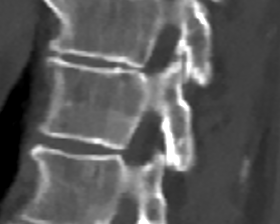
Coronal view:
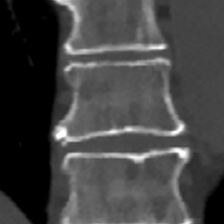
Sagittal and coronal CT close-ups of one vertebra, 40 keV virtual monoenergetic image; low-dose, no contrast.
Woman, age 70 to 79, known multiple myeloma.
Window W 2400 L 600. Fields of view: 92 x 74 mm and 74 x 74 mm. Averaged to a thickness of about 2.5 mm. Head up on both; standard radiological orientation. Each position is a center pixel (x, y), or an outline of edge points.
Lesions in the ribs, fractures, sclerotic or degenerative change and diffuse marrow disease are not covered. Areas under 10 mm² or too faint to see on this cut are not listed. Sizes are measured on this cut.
Thoracic spine.
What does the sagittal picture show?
| Finding | Size | Location |
|---|---|---|
| osteolytic lesion | 6 by 5 mm | center (80, 93) |
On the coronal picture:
| Label | Size on this cut | Position |
|---|---|---|
| osteolytic lesion | 6 by 5 mm | center (86, 90) |
| osteolytic lesion | 6 by 4 mm | center (131, 171) |
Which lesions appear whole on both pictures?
The lesion at center (80, 93) (sagittal) is the one at center (86, 90) (coronal): 5 mm front to back, 5 mm side to side, 6 mm tall.